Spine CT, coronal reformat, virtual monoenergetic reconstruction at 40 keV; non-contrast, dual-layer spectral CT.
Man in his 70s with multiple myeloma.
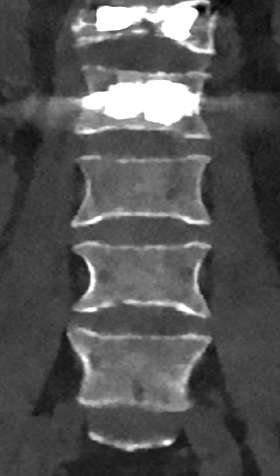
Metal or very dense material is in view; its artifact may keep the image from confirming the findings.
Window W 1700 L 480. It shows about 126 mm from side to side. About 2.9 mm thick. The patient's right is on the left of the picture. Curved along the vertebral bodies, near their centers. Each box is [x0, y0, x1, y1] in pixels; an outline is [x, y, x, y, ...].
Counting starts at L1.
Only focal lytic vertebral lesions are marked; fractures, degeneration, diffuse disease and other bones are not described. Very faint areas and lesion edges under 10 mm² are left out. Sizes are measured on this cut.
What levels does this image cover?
Levels shown: L1 to L5.
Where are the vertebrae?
L1: [73, 0, 215, 53]
L2: [75, 65, 209, 137]
L3: [73, 155, 209, 224]
L4: [73, 242, 210, 317]
L5: [69, 328, 209, 410]
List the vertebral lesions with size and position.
- Focal lytic lesion, 5 x 4 mm, at [99, 270, 107, 281].